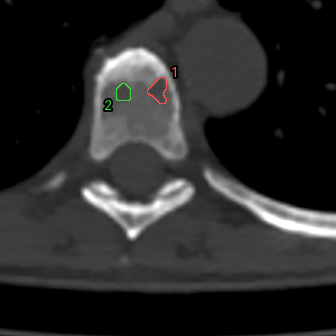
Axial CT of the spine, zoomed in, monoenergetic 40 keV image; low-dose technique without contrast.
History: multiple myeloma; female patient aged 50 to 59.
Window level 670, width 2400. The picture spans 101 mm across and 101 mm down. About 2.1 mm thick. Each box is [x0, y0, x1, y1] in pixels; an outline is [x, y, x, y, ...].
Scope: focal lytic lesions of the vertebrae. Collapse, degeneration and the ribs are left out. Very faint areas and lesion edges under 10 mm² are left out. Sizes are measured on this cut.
Thoracic spine.
The slice passes through T6.
The vertebra's cross-section is at [84, 48, 191, 236].
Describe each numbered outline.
1. 7 x 5 mm lytic lesion, at [148, 78, 165, 102].
2. 5 x 4 mm lytic lesion, at [117, 84, 129, 99].